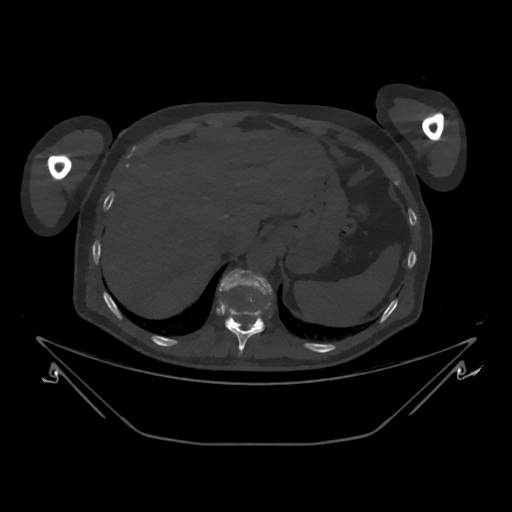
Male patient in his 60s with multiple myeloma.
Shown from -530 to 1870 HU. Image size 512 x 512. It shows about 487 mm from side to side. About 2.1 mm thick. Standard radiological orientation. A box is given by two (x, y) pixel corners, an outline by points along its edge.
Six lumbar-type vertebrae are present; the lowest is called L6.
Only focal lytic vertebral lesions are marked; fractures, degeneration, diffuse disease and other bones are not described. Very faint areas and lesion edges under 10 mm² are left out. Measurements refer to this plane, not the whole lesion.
Transverse CT image of the body, 40 keV virtual monoenergetic image; low-dose, no contrast.
Thoracic spine.
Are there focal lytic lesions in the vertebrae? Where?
No lytic lesion is recorded on this cut.